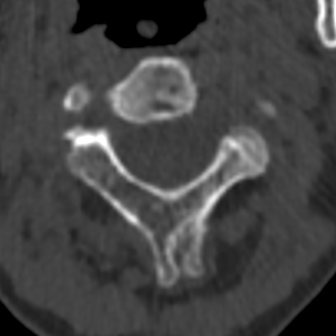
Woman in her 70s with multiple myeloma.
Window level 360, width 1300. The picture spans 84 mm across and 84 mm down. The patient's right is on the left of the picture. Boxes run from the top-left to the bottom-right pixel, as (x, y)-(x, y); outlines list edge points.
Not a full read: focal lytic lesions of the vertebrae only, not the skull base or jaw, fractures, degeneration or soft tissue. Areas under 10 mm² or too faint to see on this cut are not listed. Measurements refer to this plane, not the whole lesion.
Transverse CT image centered on the spine, conventional image; unenhanced low-dose dual-energy scan.
Levels in the slice: C2 and C3.
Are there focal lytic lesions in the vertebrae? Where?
No lytic lesion is recorded on this cut.